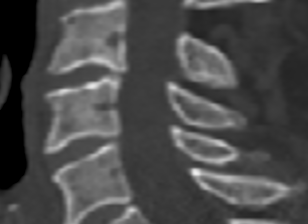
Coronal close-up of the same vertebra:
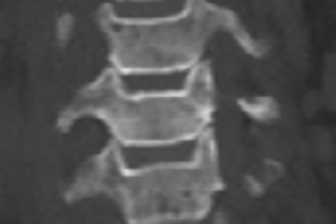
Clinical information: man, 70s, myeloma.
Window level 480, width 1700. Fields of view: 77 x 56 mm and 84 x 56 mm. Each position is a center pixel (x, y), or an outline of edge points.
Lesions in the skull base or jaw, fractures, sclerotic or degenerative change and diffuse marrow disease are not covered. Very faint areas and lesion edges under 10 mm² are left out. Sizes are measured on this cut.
Spine CT, one level in sagittal and coronal reformats, conventional image; unenhanced low-dose dual-energy scan.
The pictures show the cervical spine.
The pictures are centered on C4. Neighbors in view: C2, C3, C5 and C6.
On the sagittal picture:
No lytic lesion was outlined on this cut.
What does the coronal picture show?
[{"label": "lytic lesion", "size": "6 x 3 mm", "location": "center (116, 170)"}]